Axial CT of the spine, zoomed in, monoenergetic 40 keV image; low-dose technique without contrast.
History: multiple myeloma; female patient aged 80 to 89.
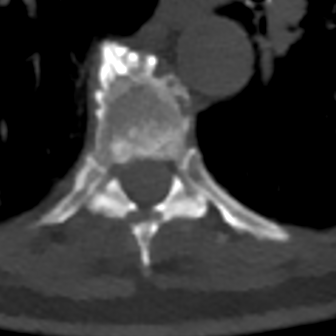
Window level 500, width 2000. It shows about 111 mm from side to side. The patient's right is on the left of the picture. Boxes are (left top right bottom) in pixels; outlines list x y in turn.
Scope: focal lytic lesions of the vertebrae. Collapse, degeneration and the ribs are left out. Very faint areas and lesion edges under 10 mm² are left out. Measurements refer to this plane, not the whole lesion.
Thoracic spine.
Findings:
No lytic lesion is recorded on this cut.